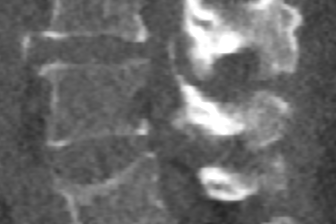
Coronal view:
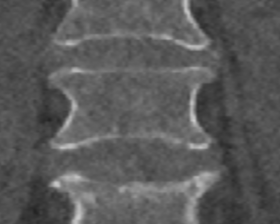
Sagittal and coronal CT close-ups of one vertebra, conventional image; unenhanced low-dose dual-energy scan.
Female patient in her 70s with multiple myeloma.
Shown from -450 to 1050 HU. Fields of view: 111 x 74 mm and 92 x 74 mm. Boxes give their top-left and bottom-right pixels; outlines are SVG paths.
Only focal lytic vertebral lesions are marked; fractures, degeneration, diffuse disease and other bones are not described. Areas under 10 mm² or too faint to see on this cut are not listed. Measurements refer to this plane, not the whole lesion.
Lumbar spine.
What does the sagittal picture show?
No lytic lesion is recorded on this cut.
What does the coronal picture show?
Focal osteolytic lesion, 0.7 x 0.4 cm, at x1=64 y1=18 x2=82 y2=30.